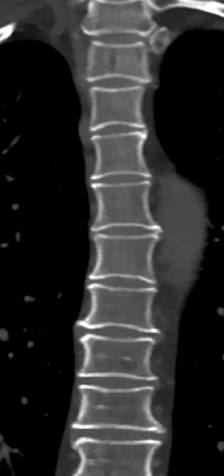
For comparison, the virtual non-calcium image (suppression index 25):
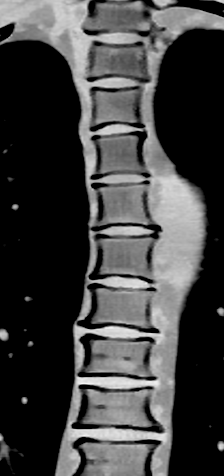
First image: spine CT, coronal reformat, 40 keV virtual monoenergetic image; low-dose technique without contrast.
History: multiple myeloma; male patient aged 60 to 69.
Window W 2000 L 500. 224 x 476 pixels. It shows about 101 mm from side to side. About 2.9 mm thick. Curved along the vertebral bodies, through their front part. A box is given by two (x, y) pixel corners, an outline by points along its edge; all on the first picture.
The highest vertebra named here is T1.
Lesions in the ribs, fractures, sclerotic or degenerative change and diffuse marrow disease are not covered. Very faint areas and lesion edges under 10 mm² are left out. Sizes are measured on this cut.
The image shows T1 to T10.
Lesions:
- 8 x 4 mm focal osteolytic lesion, at (127, 2)-(142, 12).
- 7 x 4 mm focal osteolytic lesion, at (135, 21)-(149, 29).
- 7 x 4 mm focal osteolytic lesion, at (106, 56)-(114, 71).
- 7 x 4 mm focal osteolytic lesion, at (121, 361)-(136, 370).
- Partly shown focal osteolytic lesion, at (103, 465)-(112, 475).